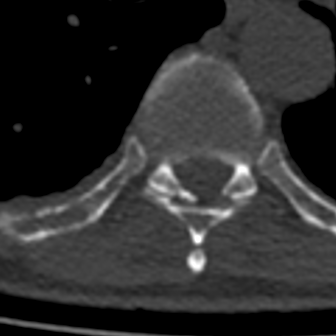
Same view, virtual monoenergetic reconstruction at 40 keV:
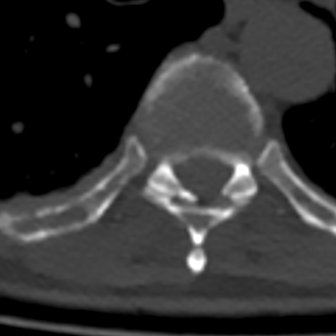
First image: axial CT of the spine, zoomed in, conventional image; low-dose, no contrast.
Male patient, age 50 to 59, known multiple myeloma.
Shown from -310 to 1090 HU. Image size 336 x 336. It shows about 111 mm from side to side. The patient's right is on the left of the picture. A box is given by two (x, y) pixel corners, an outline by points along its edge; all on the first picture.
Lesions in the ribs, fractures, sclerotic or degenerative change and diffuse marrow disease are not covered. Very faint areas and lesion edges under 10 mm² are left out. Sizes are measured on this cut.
The slice lies in the thoracic spine.
Lesions:
8 mm focal osteolytic lesion, at (185, 215)-(208, 225).